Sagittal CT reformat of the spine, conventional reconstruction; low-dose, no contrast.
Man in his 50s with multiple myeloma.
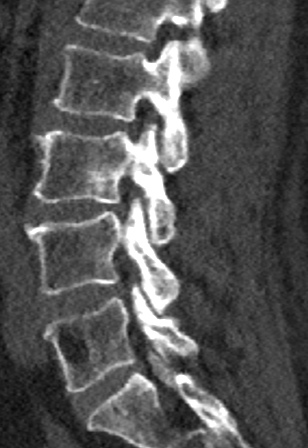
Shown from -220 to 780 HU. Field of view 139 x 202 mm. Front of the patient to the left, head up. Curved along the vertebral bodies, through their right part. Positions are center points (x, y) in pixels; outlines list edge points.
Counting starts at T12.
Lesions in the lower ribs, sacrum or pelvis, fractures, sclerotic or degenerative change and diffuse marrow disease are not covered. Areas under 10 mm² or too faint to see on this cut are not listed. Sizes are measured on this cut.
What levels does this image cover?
Levels shown: T12 to L5.
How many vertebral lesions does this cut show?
Three focal osteolytic lesions.
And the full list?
Focal osteolytic lesion, 9 mm, at center (77, 93).
Focal osteolytic lesion, 12 mm, at center (114, 78).
Focal osteolytic lesion, 22 mm, at center (73, 349).